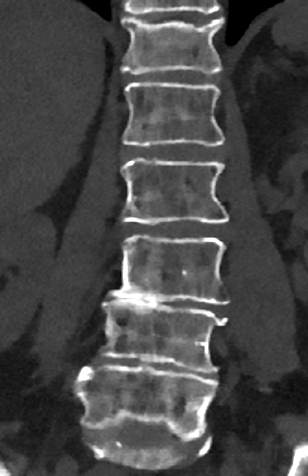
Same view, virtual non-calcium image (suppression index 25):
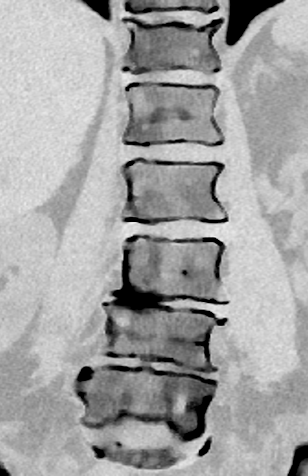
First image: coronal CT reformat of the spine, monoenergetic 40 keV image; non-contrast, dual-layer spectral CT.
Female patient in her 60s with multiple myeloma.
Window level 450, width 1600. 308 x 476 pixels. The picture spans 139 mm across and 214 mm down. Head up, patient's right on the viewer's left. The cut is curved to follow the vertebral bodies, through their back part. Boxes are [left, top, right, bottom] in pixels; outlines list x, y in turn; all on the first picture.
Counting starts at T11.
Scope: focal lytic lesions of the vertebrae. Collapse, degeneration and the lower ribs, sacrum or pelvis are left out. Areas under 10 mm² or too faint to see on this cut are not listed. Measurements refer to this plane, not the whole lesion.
Levels shown: T11 to L5.
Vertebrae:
T11: [125, 0, 218, 12]
T12: [120, 17, 224, 73]
L1: [124, 83, 224, 145]
L2: [121, 159, 228, 222]
L3: [112, 235, 228, 302]
L4: [103, 299, 225, 372]
L5: [76, 366, 216, 439]
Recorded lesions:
9 x 6 mm osteolytic lesion, at [135, 91, 148, 109]. Osteolytic lesion, 5 x 3 mm, at [133, 188, 141, 196]. 6 x 4 mm osteolytic lesion, at [211, 210, 224, 218]. 14 x 9 mm osteolytic lesion, at [161, 249, 180, 279]. Osteolytic lesion, 5 x 4 mm, at [116, 318, 126, 326]. 8 x 7 mm osteolytic lesion, at [84, 382, 100, 397]. 7 x 5 mm osteolytic lesion, at [141, 377, 155, 389]. Osteolytic lesion, 9 x 5 mm, at [173, 397, 186, 416].
Summary: eight osteolytic lesions. Largest: 14 x 9 mm.